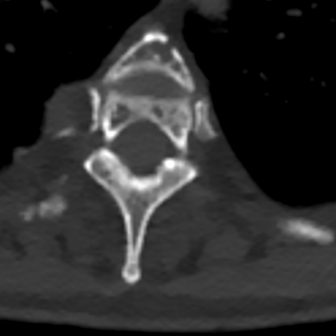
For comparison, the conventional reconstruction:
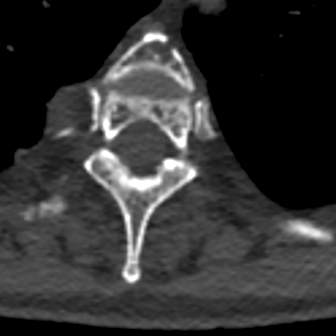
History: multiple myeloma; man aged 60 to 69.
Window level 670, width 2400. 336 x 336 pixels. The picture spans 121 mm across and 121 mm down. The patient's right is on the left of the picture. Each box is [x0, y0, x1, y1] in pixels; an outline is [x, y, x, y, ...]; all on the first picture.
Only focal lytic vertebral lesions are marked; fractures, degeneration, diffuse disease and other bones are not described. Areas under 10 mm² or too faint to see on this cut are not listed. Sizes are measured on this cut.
Top picture: axial CT slice, enlarged on the vertebra, virtual monoenergetic reconstruction at 40 keV; low-dose, no contrast.
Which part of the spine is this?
Thoracic spine.
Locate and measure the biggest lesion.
Focal osteolytic lesion, 16 x 8 mm, outline [154, 41, 161, 44, 169, 42, 172, 59, 164, 62, 155, 51, 148, 51, 142, 59, 129, 62, 138, 50].
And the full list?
Focal osteolytic lesion, 16 x 8 mm, outline [154, 41, 161, 44, 169, 42, 172, 59, 164, 62, 155, 51, 148, 51, 142, 59, 129, 62, 138, 50].
Focal osteolytic lesion, 8 x 6 mm, at [111, 104, 129, 124].